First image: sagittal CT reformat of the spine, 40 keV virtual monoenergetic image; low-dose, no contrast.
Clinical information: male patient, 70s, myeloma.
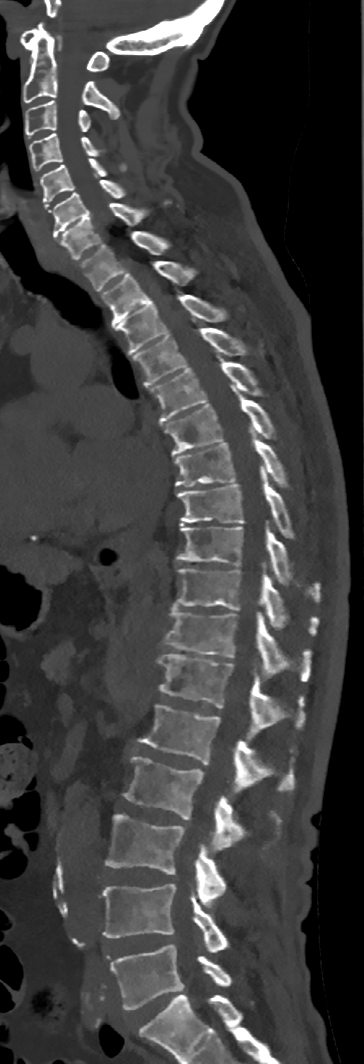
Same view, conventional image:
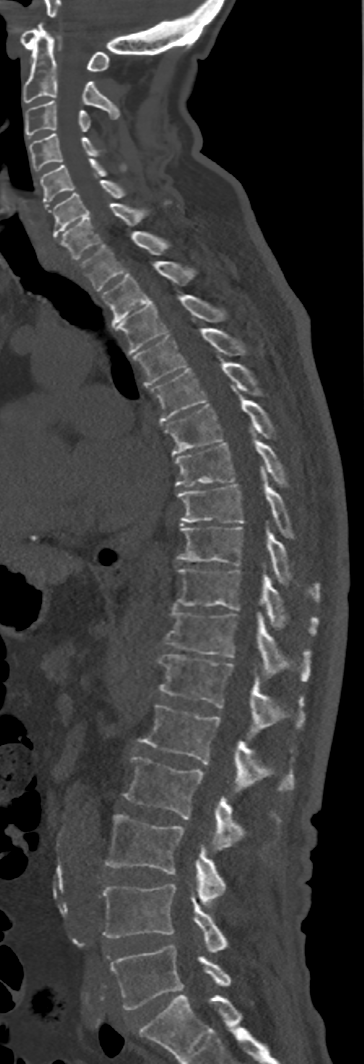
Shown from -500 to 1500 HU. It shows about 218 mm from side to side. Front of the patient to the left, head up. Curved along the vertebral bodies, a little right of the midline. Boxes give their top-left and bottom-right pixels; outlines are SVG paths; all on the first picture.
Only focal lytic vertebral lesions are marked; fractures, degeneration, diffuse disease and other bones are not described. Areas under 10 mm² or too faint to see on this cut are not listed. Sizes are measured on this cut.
Vertebrae in view: C1 to L5.
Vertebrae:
C1: x1=21 y1=24 x2=109 y2=70; C2: x1=22 y1=29 x2=119 y2=119; C3: x1=25 y1=100 x2=90 y2=135; C4: x1=29 y1=134 x2=97 y2=170; C5: x1=40 y1=159 x2=125 y2=206; C6: x1=49 y1=180 x2=124 y2=237; C7: x1=60 y1=203 x2=143 y2=258; T1: x1=81 y1=231 x2=168 y2=290; T2: x1=102 y1=261 x2=195 y2=325; T3: x1=117 y1=295 x2=223 y2=352; T4: x1=133 y1=328 x2=243 y2=385; T5: x1=151 y1=362 x2=262 y2=422; T6: x1=164 y1=396 x2=273 y2=454; T7: x1=175 y1=428 x2=286 y2=485; T8: x1=177 y1=468 x2=291 y2=536; T9: x1=177 y1=527 x2=319 y2=600; T10: x1=172 y1=569 x2=317 y2=634; T11: x1=164 y1=612 x2=309 y2=680; T12: x1=157 y1=655 x2=303 y2=735; L1: x1=143 y1=705 x2=293 y2=790; L2: x1=123 y1=757 x2=244 y2=849; L3: x1=105 y1=814 x2=225 y2=904; L4: x1=102 y1=884 x2=226 y2=952; L5: x1=110 y1=945 x2=230 y2=1009
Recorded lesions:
| Finding | Size | Location |
|---|---|---|
| focal osteolytic lesion | 28 mm | outline M45 57H49L50 67L38 70L39 72L44 74L42 78L36 80L39 90L33 96L27 97V87L33 80L37 72V67L46 64L44 60Z |
| focal osteolytic lesion | 16 mm | x1=30 y1=108 x2=44 y2=130 |
| focal osteolytic lesion | 6 mm | seen as 2 separate areas, of which the first was measured, x1=33 y1=144 x2=41 y2=153 and x1=35 y1=157 x2=42 y2=165 |
| focal osteolytic lesion | 8 mm | x1=81 y1=265 x2=91 y2=273 |
| focal osteolytic lesion | 7 mm | x1=111 y1=289 x2=119 y2=300 |
| focal osteolytic lesion | 4 mm | x1=118 y1=306 x2=124 y2=311 |
| focal osteolytic lesion | 5 mm | x1=164 y1=407 x2=171 y2=413 |
| focal osteolytic lesion | 11 mm | x1=183 y1=425 x2=197 y2=442 |
| focal osteolytic lesion | 8 mm | x1=203 y1=452 x2=216 y2=459 |
| focal osteolytic lesion | 13 mm | x1=191 y1=531 x2=211 y2=545 |
| focal osteolytic lesion | 6 mm | x1=227 y1=554 x2=236 y2=561 |
| focal osteolytic lesion | 10 mm | x1=187 y1=574 x2=194 y2=590 |
| focal osteolytic lesion | 6 mm | x1=181 y1=622 x2=189 y2=628 |
| focal osteolytic lesion | 9 mm | seen as 2 separate areas, of which the first was measured, x1=170 y1=678 x2=182 y2=690 and x1=182 y1=667 x2=194 y2=674 |